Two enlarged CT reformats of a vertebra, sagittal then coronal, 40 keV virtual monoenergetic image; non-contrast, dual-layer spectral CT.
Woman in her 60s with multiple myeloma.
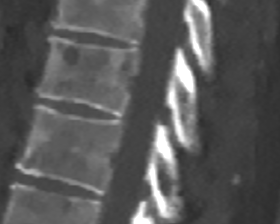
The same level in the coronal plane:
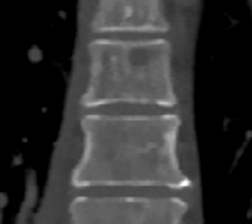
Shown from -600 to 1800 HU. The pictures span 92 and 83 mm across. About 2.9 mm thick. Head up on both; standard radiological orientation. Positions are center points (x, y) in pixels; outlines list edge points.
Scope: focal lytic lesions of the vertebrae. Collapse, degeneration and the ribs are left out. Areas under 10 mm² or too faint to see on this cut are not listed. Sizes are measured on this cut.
Thoracic spine.
Centered on T9. Neighbors in view: T8, T10 and T11.
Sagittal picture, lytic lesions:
- 6 mm focal lytic lesion, at center (70, 55).
- 6 mm focal lytic lesion, at center (165, 183).
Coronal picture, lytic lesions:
8 mm focal lytic lesion, at center (140, 56).
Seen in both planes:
The lesion at center (70, 55) (sagittal) is the one at center (140, 56) (coronal): 5 mm front to back, 7 mm side to side, 6 mm tall.